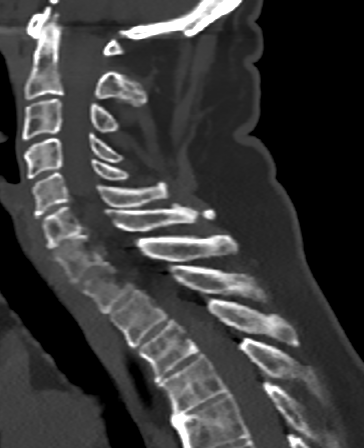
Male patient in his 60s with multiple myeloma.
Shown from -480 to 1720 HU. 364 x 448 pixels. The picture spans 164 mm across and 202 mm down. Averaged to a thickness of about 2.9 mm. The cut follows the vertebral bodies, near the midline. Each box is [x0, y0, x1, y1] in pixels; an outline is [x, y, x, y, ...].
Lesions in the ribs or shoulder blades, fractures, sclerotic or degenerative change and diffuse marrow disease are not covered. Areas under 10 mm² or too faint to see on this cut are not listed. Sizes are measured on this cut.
Sagittal reconstruction of a spine CT, 40 keV virtual monoenergetic image; low-dose technique without contrast.
Vertebrae in view: C1 to T6.
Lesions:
[{"label": "lytic lesion", "size": "7 mm", "location": "[40, 57, 49, 70]"},
{"label": "lytic lesion", "size": "8 mm", "location": "[29, 119, 39, 133]"},
{"label": "lytic lesion", "size": "7 mm", "location": "[48, 222, 60, 236]"},
{"label": "lytic lesion", "size": "5 mm", "location": "in 2 parts (size of the first), [150, 345, 158, 355] and [157, 338, 164, 349]"},
{"label": "lytic lesion", "size": "6 mm", "location": "[179, 397, 186, 408]"},
{"label": "lytic lesion", "size": "5 mm", "location": "[194, 382, 199, 393]"},
{"label": "lytic lesion", "size": "7 mm", "location": "[205, 379, 219, 390]"},
{"label": "lytic lesion", "size": "5 mm", "location": "[200, 427, 208, 437]"}]